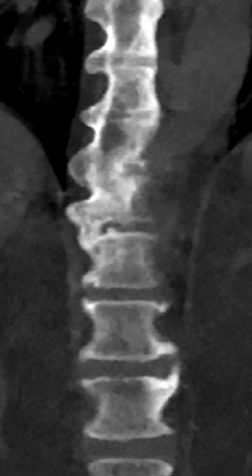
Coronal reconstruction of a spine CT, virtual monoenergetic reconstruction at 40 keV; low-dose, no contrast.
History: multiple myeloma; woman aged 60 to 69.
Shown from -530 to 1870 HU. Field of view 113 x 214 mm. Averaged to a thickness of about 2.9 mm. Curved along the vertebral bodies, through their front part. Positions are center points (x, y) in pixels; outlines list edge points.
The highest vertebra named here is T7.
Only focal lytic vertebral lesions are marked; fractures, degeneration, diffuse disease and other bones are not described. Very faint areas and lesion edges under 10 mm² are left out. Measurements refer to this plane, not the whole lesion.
Vertebrae in view: T7 to L3.
Lesions:
Partly shown lytic lesion, outline (123, 0) (137, 0) (135, 3) (138, 7) (138, 11) (136, 15) (129, 16) (124, 21) (123, 25) (117, 25) (118, 17) (115, 14). 1.4 x 1.0 cm lytic lesion, outline (108, 121) (115, 124) (124, 138) (122, 139) (122, 143) (105, 151) (101, 148) (103, 143) (101, 136). 1.4 x 0.8 cm lytic lesion, outline (135, 382) (139, 382) (141, 385) (141, 393) (143, 394) (137, 399) (131, 400) (123, 395) (117, 394) (113, 390) (117, 383) (133, 384).
Total: three lytic lesions.